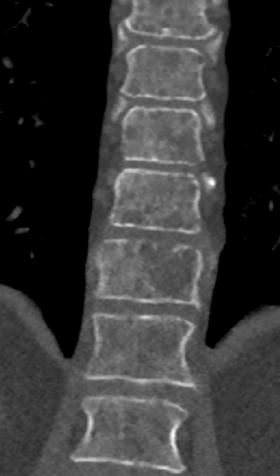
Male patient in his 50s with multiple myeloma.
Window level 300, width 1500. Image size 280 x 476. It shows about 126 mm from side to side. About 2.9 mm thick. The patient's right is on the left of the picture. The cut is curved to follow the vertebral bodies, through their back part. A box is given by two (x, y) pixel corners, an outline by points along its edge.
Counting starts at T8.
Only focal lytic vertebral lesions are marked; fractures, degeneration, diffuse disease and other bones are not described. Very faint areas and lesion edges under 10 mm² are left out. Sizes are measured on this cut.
Coronal reconstruction of a spine CT, standard (polyenergetic) image; unenhanced low-dose dual-energy scan.
Vertebrae in view: T8 to L2.
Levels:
T8: (124, 0)-(214, 39)
T9: (120, 46)-(205, 99)
T10: (120, 106)-(204, 164)
T11: (109, 169)-(201, 233)
T12: (95, 238)-(204, 305)
L1: (83, 313)-(195, 387)
L2: (70, 395)-(188, 472)
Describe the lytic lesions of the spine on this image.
- Focal lytic lesion, 4 x 3 mm, at (129, 87)-(138, 93).
- Focal lytic lesion, 9 x 8 mm, seen as 2 separate areas, of which the first was measured, (162, 52)-(181, 69) and (195, 56)-(204, 63).
- Focal lytic lesion, 6 x 5 mm, at (125, 127)-(136, 137).
- Focal lytic lesion, 22 x 14 mm, seen as 2 separate areas, of which the first was measured, (159, 128)-(199, 161) and (180, 113)-(188, 124).
- Focal lytic lesion, 15 x 7 mm, at (121, 207)-(153, 223).
- Focal lytic lesion, 12 x 6 mm, seen as 2 separate areas, of which the first was measured, (157, 213)-(182, 226) and (179, 185)-(195, 196).
- Focal lytic lesion, 7 x 4 mm, seen as 2 separate areas, of which the first was measured, (124, 241)-(134, 256) and (134, 279)-(141, 291).
- Focal lytic lesion, 32 x 23 mm, outline (144, 243) (155, 249) (170, 249) (172, 257) (175, 254) (180, 256) (182, 249) (194, 249) (191, 280) (182, 289) (188, 296) (172, 297) (155, 289) (155, 283) (150, 279) (148, 272) (154, 265) (145, 261) (139, 253).
- Focal lytic lesion, 11 x 8 mm, seen as 3 separate areas, of which the first was measured, (160, 339)-(177, 356), (129, 364)-(156, 377) and (137, 354)-(149, 361).